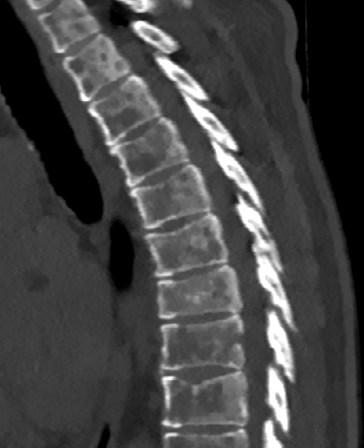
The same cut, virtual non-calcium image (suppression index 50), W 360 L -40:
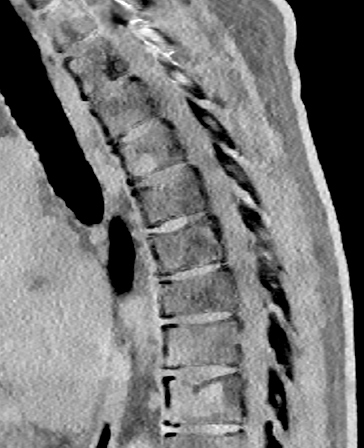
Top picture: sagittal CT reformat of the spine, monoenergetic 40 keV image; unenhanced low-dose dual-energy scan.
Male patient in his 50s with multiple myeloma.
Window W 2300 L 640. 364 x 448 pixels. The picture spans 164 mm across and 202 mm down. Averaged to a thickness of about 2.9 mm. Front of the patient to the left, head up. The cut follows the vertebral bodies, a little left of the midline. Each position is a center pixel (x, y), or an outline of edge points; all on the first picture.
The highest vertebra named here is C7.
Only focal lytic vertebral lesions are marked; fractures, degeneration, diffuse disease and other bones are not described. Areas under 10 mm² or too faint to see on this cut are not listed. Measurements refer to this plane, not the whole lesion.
Vertebrae in view: C7 to T10.
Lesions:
- Lytic lesion, 9 mm, at center (52, 25).
- Lytic lesion, 8 mm, at center (78, 28).
- Lytic lesion, 7 mm, seen as 2 separate areas, of which the first was measured, center (77, 64) and center (87, 85).
- Lytic lesion, 19 mm, outline (128, 107) (135, 107) (136, 110) (143, 115) (134, 120) (126, 129) (120, 130) (115, 136) (112, 136) (102, 114) (113, 115) (115, 113) (121, 113).
- Lytic lesion, 18 mm, at center (145, 160).
- Lytic lesion, 21 mm, outline (165, 183) (169, 183) (169, 186) (174, 191) (191, 193) (171, 194) (171, 204) (173, 205) (166, 207) (168, 214) (159, 218) (153, 218) (148, 209) (152, 203) (145, 197) (148, 193) (151, 193) (156, 189) (161, 189).
- Lytic lesion, 10 mm, at center (169, 258).
- Lytic lesion, 16 mm, outline (210, 240) (213, 240) (219, 245) (219, 253) (217, 256) (214, 256) (207, 261) (202, 261) (198, 255) (186, 253) (184, 250) (185, 248) (198, 248) (202, 251) (207, 251).
- Lytic lesion, 9 mm, at center (219, 288).
- Lytic lesion, 22 mm, outline (181, 324) (186, 325) (185, 329) (187, 333) (194, 334) (198, 347) (210, 343) (203, 342) (203, 336) (211, 337) (215, 346) (211, 349) (207, 358) (199, 358) (198, 355) (193, 352) (190, 355) (190, 360) (177, 359) (173, 364) (170, 362) (170, 344) (176, 344) (178, 342) (176, 334).
- Lytic lesion, 18 mm, outline (230, 325) (232, 326) (232, 331) (234, 333) (240, 333) (240, 343) (234, 340) (228, 351) (228, 359) (226, 361) (216, 361) (226, 343) (223, 337) (229, 335) (226, 330).
- Lytic lesion, 15 mm, seen as 2 separate areas, of which the first was measured, center (209, 398) and center (180, 404).
- Lytic lesion, partly visible, seen as 2 separate areas, center (181, 442) and center (219, 442).